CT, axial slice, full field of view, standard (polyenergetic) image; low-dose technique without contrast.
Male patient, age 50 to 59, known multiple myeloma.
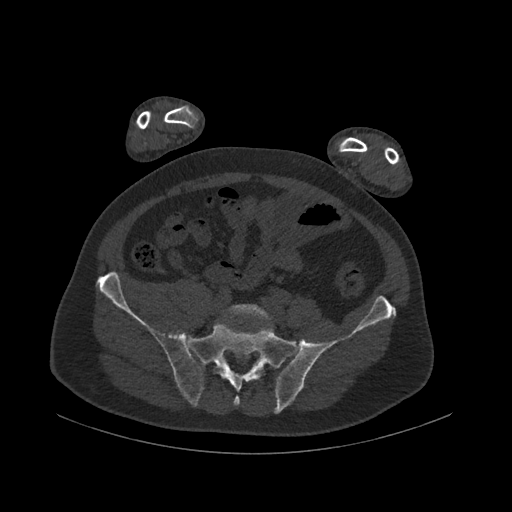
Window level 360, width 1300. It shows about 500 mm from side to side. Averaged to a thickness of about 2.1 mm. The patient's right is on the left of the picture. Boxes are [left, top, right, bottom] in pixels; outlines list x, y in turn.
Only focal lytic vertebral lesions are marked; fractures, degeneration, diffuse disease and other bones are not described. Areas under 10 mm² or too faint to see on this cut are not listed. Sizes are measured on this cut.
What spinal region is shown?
Lumbar spine.
Vertebra: [233, 304, 265, 315].
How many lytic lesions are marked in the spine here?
No lytic lesion was outlined on this cut.